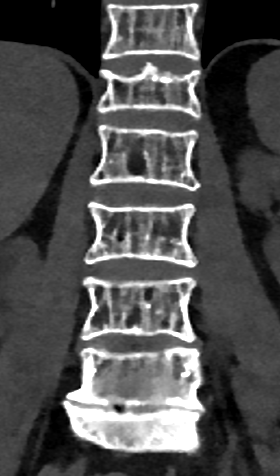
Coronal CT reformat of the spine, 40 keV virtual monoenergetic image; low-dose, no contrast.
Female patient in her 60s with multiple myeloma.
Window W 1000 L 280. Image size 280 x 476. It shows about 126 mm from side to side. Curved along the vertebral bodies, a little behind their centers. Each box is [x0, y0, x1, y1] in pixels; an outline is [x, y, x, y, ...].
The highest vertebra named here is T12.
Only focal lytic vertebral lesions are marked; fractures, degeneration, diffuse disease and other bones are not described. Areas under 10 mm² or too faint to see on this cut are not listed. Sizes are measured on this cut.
The image shows T12 to L5.
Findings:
1.7 x 0.9 cm focal osteolytic lesion, in 3 parts (size of the first), outline [138, 11, 143, 11, 145, 24, 142, 29, 152, 38, 148, 41, 141, 42, 136, 48, 134, 46, 136, 40, 133, 35, 133, 27, 136, 22], [118, 13, 128, 40] and [177, 9, 184, 25]. 1.1 x 0.6 cm focal osteolytic lesion, in 3 parts (size of the first), [113, 80, 127, 102], [151, 84, 165, 103] and [133, 86, 139, 98]. Focal osteolytic lesion, 2.1 x 1.0 cm, in 4 parts (size of the first), [123, 134, 147, 174], outline [168, 138, 171, 139, 172, 144, 176, 148, 184, 147, 186, 149, 183, 159, 178, 162, 177, 168, 180, 171, 173, 179, 170, 178, 172, 167, 166, 164, 170, 159, 164, 150, 161, 151, 161, 175, 158, 177, 155, 173, 157, 144, 164, 145], [107, 132, 117, 156] and [106, 162, 117, 175]. Focal osteolytic lesion, 1.9 x 1.3 cm, in 3 parts (size of the first), [151, 212, 180, 252], [101, 212, 126, 249] and [131, 237, 137, 252]. 1.2 x 0.8 cm focal osteolytic lesion, in 7 parts (size of the first), [90, 302, 109, 328], [161, 285, 178, 327], [125, 305, 141, 327], [94, 286, 103, 302], [175, 310, 182, 331], [144, 287, 153, 300] and [112, 287, 119, 300]. Focal osteolytic lesion, 0.8 x 0.4 cm, at [97, 360, 111, 371]. Focal osteolytic lesion, 1.1 x 0.5 cm, at [172, 356, 182, 379].
Summary: seven focal osteolytic lesions. Largest: 2.1 x 1.0 cm.